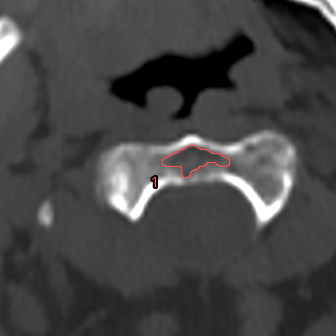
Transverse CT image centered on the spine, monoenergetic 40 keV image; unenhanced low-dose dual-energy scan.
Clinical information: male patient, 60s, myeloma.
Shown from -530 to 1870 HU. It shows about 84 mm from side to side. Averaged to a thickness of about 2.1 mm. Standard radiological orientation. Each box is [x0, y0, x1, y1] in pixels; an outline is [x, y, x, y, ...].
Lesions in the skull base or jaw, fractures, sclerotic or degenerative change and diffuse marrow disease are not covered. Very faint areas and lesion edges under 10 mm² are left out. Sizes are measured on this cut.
This is C2.
C2 lies at [97, 131, 295, 223].
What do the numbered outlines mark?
1. 16 x 7 mm osteolytic lesion, outline [189, 146, 218, 154, 228, 163, 221, 165, 207, 161, 192, 169, 187, 176, 183, 175, 180, 165, 163, 163, 165, 158].